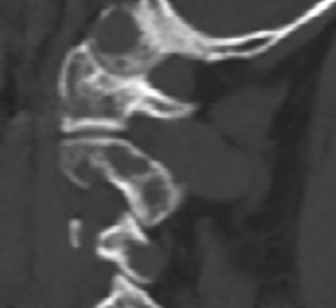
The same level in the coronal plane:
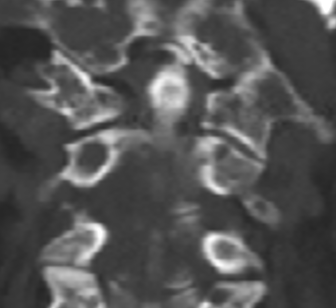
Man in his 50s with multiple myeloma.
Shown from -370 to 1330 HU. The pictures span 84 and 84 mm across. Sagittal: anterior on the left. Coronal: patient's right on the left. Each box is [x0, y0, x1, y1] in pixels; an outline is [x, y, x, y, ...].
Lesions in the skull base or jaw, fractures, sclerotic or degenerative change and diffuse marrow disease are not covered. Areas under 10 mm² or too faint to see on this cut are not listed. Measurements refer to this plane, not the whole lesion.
Sagittal and coronal CT close-ups of one vertebra, standard (polyenergetic) image; low-dose technique without contrast.
Region: cervical spine.
The pictures are centered on C2. Also in view: C1, C3 and C4.
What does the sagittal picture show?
12 mm lytic lesion, outline [111, 144, 125, 148, 132, 160, 145, 161, 146, 171, 123, 175, 105, 153].
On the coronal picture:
8 mm lytic lesion, at [79, 142, 105, 167].
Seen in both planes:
The lesion at [105, 144, 147, 176] (sagittal) is the one at [79, 142, 105, 167] (coronal): 11 mm front to back, 7 mm side to side, 8 mm tall.